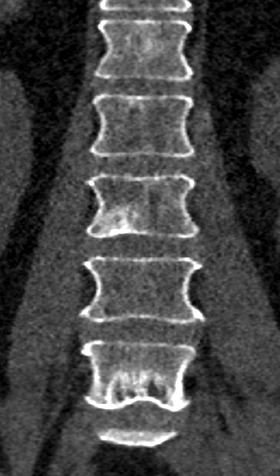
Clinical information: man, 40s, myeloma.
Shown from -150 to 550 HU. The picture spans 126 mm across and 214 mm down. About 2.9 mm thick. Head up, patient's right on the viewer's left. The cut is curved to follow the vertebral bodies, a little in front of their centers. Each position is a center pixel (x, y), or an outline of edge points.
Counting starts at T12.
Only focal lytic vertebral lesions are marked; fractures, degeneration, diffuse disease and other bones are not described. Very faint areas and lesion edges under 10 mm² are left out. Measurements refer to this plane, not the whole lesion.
Coronal reconstruction of a spine CT, standard (polyenergetic) image; non-contrast, dual-layer spectral CT.
Vertebrae in view: T12 to L5.
Recorded lesions:
12 by 5 mm osteolytic lesion, at center (129, 45). Osteolytic lesion, 8 by 5 mm, at center (154, 389).
Total: two osteolytic lesions. Largest: 12 by 5 mm.